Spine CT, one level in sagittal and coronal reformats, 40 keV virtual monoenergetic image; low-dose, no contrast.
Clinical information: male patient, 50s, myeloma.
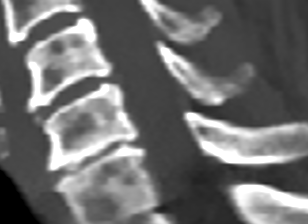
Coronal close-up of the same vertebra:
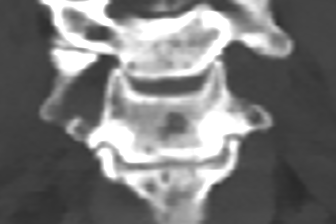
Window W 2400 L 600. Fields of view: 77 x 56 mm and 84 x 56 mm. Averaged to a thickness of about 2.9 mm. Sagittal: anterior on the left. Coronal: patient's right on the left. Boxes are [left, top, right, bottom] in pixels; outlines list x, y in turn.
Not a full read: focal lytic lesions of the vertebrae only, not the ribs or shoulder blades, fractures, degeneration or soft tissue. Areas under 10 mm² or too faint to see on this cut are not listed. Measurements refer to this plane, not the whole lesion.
The pictures show the cervical and thoracic spine.
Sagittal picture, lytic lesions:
[{"label": "osteolytic lesion", "size": "partly shown", "location": "[13, 0, 31, 18]"},
{"label": "osteolytic lesion", "size": "5 by 5 mm", "location": "[43, 63, 61, 83]"},
{"label": "osteolytic lesion", "size": "10 by 5 mm", "location": "outline [83, 113, 91, 118, 92, 126, 76, 139, 70, 149, 65, 149, 62, 145, 64, 129, 71, 127]"},
{"label": "osteolytic lesion", "size": "partly shown", "location": "[83, 196, 120, 223]"}]
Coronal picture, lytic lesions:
[{"label": "osteolytic lesion", "size": "6 by 3 mm", "location": "[112, 97, 126, 116]"},
{"label": "osteolytic lesion", "size": "7 by 5 mm", "location": "[161, 112, 185, 136]"}]
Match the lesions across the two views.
Sagittal [62, 113, 92, 149] matches coronal [161, 112, 185, 136]; AP 8 mm, transverse 6 mm, craniocaudal 9 mm.